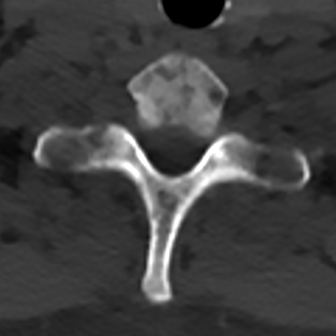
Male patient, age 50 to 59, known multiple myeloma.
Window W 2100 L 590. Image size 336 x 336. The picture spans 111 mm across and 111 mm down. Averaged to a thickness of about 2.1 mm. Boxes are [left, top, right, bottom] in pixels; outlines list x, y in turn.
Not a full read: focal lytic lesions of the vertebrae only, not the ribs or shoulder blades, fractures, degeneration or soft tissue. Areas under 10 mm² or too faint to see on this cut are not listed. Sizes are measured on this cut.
Transverse CT image centered on the spine, monoenergetic 40 keV image; unenhanced low-dose dual-energy scan.
The slice lies in the cervical and thoracic spine.
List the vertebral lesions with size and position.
Osteolytic lesion, 16 mm, outline [263, 152, 275, 158, 287, 158, 289, 170, 301, 172, 302, 175, 290, 182, 271, 174, 258, 175, 256, 159].
Summary: one osteolytic lesion.